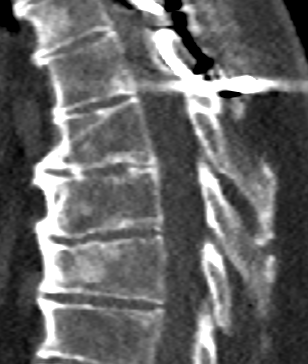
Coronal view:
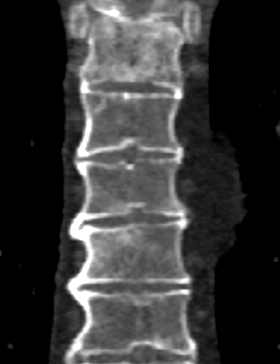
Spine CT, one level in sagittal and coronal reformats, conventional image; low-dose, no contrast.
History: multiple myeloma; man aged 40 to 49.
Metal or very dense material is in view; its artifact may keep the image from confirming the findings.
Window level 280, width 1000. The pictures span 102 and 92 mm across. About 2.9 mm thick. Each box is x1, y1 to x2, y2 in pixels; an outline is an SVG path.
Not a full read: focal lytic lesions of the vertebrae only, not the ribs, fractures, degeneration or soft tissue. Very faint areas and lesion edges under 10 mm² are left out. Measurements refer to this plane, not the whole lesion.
Region: thoracic spine.
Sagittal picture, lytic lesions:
Osteolytic lesion, 1.2 x 0.6 cm, at x1=69 y1=54 x2=103 y2=74; about 120 HU inside.
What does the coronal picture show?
No lytic lesion was outlined on this cut.